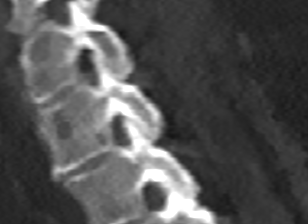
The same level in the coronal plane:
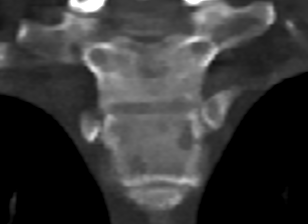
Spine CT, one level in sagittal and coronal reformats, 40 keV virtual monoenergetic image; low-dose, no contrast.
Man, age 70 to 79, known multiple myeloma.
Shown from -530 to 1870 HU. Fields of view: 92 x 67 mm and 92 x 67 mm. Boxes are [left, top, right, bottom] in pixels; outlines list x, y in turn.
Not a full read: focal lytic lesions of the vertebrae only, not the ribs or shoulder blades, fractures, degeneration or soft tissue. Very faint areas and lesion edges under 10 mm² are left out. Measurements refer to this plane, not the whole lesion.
Region: cervical and thoracic spine.
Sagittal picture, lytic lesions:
Focal osteolytic lesion, 8 mm, at [54, 114, 72, 138].
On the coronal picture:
Focal osteolytic lesion, 4 mm, at [130, 156, 143, 165].
Focal osteolytic lesion, 7 mm, at [179, 127, 194, 149].
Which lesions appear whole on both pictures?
Sagittal [54, 114, 72, 138] matches coronal [179, 127, 194, 149]; AP 6 mm, transverse 5 mm, craniocaudal 7 mm.